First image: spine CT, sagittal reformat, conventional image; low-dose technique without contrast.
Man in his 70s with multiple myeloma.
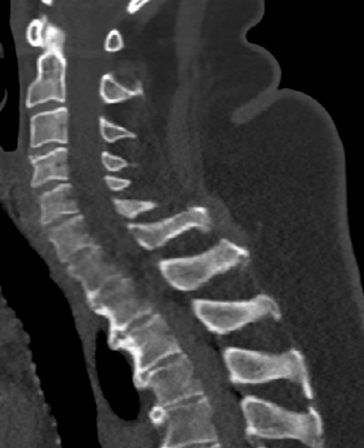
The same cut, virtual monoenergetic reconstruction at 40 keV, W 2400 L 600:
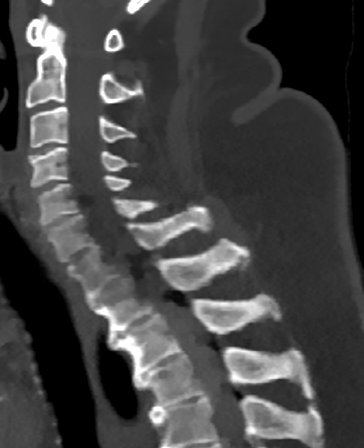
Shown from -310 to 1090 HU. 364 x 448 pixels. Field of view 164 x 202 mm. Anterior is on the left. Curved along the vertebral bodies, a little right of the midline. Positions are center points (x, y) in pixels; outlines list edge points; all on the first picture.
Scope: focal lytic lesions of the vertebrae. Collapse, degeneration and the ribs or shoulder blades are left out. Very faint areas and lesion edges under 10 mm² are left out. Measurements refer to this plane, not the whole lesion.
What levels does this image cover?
The image shows C1 to T4.
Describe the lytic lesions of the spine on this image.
No lytic lesion is recorded on this cut.